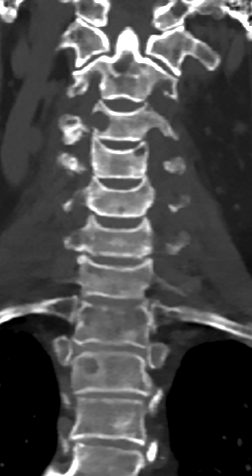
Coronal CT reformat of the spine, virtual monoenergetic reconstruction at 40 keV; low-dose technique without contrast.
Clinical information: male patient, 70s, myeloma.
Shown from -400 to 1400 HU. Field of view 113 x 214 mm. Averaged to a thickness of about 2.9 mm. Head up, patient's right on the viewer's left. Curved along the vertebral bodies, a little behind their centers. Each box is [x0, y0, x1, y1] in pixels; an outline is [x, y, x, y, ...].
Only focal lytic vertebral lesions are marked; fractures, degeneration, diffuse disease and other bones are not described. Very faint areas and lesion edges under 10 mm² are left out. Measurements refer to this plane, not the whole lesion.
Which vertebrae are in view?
Vertebrae in view: C1 to T4.
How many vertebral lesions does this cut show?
Four lytic lesions.
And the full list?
- Lytic lesion, 1.0 x 0.8 cm, at [88, 112, 109, 130].
- Lytic lesion, 0.5 x 0.2 cm, at [136, 148, 145, 154].
- Lytic lesion, 0.7 x 0.3 cm, at [87, 265, 100, 272].
- Lytic lesion, 0.6 x 0.5 cm, at [87, 361, 98, 372].